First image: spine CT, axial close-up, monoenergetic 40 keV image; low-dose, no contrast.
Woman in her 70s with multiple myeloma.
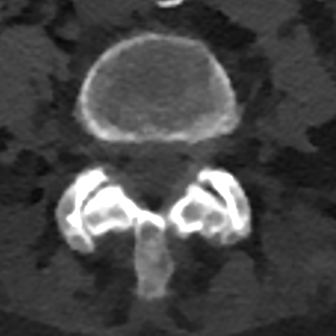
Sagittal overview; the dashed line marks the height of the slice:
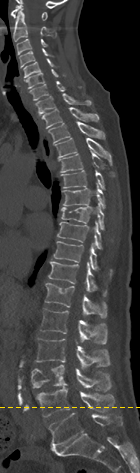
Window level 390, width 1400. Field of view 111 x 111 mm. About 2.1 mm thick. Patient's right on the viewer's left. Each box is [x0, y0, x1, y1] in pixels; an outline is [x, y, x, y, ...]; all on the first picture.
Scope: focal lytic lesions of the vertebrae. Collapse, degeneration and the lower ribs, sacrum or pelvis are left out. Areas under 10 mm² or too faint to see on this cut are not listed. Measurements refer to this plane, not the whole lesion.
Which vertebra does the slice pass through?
Levels in the slice: L4 and L5.
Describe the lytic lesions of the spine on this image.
No lytic lesion is recorded on this cut.